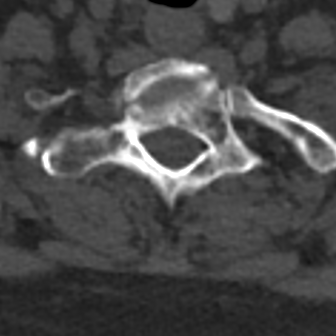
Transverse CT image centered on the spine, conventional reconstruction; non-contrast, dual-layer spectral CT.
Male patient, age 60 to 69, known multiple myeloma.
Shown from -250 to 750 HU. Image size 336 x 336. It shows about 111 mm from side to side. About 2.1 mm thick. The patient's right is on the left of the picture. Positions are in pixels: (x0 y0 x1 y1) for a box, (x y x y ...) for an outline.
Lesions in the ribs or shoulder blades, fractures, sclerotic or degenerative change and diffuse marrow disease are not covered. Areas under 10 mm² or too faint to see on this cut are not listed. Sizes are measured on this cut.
Region: cervical and thoracic spine.
The vertebra's cross-section is at (42 81 261 202).
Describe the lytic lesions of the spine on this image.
10 x 5 mm focal osteolytic lesion, at (206 113 224 140).